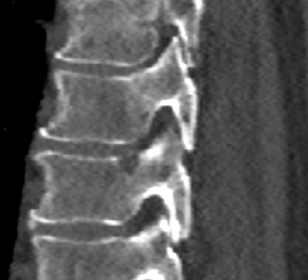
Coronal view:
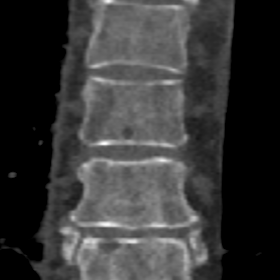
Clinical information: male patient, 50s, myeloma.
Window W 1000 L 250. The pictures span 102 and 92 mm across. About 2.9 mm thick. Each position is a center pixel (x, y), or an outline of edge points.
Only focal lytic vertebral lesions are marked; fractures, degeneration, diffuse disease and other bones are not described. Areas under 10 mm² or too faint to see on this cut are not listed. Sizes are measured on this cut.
Spine CT, one level in sagittal and coronal reformats, standard (polyenergetic) image; non-contrast, dual-layer spectral CT.
Thoracic spine.
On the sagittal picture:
- 1.5 x 0.9 cm focal lytic lesion, outline (115, 88) (121, 90) (116, 98) (124, 103) (124, 116) (127, 121) (127, 126) (120, 134) (114, 131) (116, 126) (111, 118) (113, 112) (96, 104) (96, 98) (99, 95).
- 0.7 x 0.5 cm focal lytic lesion, at center (128, 164).
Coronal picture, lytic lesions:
- 1.8 x 0.7 cm focal lytic lesion, outline (101, 89) (111, 89) (115, 103) (100, 128) (100, 134) (92, 140) (87, 138) (86, 131) (89, 127) (89, 116) (95, 109) (95, 103) (101, 99) (98, 93).
- 0.4 x 0.4 cm focal lytic lesion, at center (127, 132).
- 0.7 x 0.4 cm focal lytic lesion, at center (108, 246).
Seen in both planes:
Sagittal center (111, 111) matches coronal center (100, 114); AP 10 mm, transverse 10 mm, craniocaudal 17 mm.